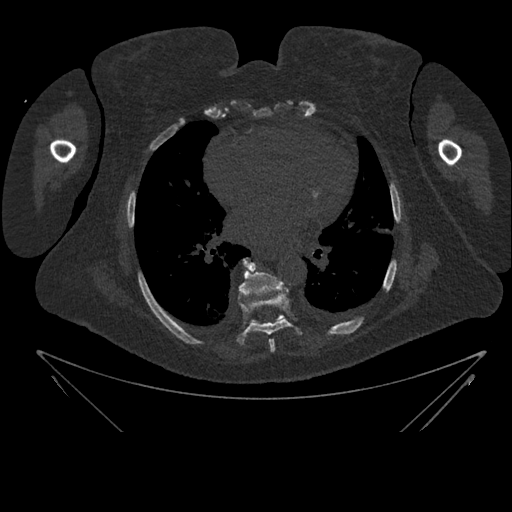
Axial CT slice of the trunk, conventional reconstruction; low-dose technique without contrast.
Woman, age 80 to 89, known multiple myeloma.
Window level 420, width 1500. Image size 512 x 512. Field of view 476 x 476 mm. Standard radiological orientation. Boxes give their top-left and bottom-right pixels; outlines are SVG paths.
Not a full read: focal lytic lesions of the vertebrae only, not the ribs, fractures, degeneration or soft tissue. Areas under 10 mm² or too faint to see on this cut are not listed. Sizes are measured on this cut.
Thoracic spine.
Levels in the slice: T7, T8 and T9.
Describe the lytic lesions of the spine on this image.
No lytic lesion is recorded on this cut.